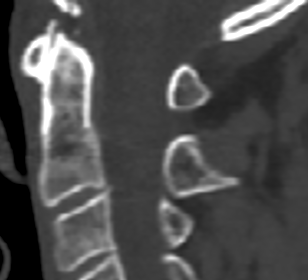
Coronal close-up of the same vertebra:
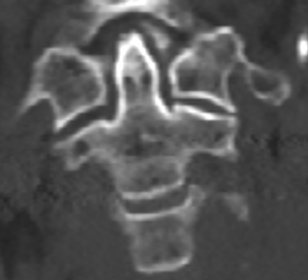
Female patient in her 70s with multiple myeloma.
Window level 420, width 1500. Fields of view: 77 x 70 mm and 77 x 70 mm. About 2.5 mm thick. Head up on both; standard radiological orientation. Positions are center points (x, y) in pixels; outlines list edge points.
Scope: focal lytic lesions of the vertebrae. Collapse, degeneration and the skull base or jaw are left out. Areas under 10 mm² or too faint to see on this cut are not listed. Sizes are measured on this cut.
Two enlarged CT reformats of a vertebra, sagittal then coronal, conventional reconstruction; low-dose, no contrast.
Region: cervical spine.
The pictures are centered on C2. Neighbors in view: C1, C3 and C4.
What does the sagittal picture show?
- Lytic lesion, 0.6 x 0.5 cm, at center (63, 143).
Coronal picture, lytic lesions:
Lytic lesion, 0.5 x 0.3 cm, at center (73, 66).
Lytic lesion, 0.9 x 0.6 cm, outline (133, 131) (139, 133) (138, 137) (144, 144) (160, 142) (160, 150) (150, 148) (144, 157) (127, 155) (126, 150) (132, 147) (128, 135).
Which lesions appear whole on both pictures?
The lesion at center (63, 143) (sagittal) is the one at center (143, 144) (coronal): 5 mm front to back, 9 mm side to side, 7 mm tall.